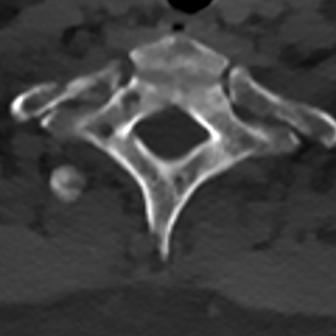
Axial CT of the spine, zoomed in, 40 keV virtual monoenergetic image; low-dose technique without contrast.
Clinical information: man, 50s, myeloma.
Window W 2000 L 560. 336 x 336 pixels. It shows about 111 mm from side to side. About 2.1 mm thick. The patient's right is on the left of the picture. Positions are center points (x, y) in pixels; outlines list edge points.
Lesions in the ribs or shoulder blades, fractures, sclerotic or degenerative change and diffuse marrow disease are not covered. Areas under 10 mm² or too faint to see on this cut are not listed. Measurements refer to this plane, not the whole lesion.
The slice lies in the cervical and thoracic spine.
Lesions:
Focal osteolytic lesion, 4 x 3 mm, at center (106, 129). Focal osteolytic lesion, 7 x 5 mm, at center (131, 100).
Summary: two focal osteolytic lesions. The largest measures 7 x 5 mm.